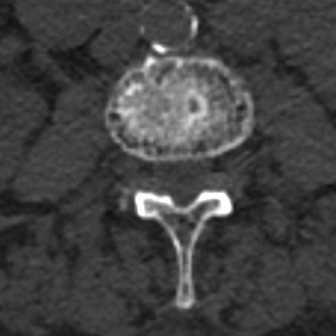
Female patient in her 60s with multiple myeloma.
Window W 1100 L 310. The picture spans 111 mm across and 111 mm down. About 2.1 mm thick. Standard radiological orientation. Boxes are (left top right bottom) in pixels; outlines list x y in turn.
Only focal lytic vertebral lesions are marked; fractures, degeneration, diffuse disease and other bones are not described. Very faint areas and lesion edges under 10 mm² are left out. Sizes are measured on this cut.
Axial CT of the spine, zoomed in, conventional reconstruction; unenhanced low-dose dual-energy scan.
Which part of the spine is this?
The slice lies in the lumbar spine.
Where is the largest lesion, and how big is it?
- Osteolytic lesion, 6 x 3 mm, at (236 104 244 121).